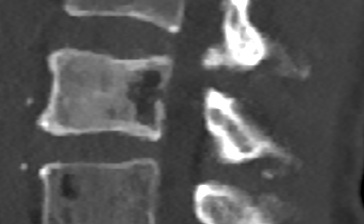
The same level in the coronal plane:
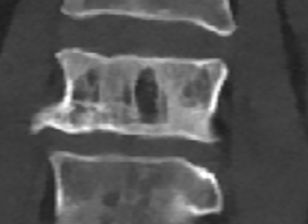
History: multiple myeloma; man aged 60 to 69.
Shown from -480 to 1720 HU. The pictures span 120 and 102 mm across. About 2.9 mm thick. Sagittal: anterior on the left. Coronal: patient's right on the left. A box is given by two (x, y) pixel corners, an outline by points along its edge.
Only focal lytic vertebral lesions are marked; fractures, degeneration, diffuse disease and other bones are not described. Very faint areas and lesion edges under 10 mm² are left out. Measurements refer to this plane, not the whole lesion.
Two enlarged CT reformats of a vertebra, sagittal then coronal, virtual monoenergetic reconstruction at 40 keV; non-contrast, dual-layer spectral CT.
The pictures show the lumbar spine.
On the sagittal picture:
18 mm focal osteolytic lesion, at (128, 71)-(162, 124). 9 mm focal osteolytic lesion, at (60, 174)-(79, 199).
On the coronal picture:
5 mm focal osteolytic lesion, seen as 2 separate areas, of which the first was measured, (73, 89)-(86, 99) and (70, 106)-(84, 120). Focal osteolytic lesion, 18 mm, seen as 2 separate areas, of which the first was measured, (135, 70)-(157, 123) and (123, 91)-(131, 103). Focal osteolytic lesion, 6 mm, at (102, 193)-(119, 206).